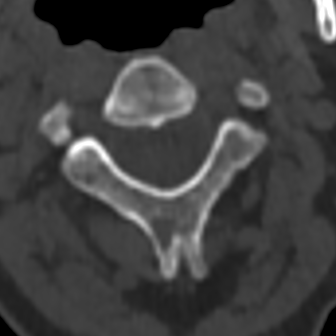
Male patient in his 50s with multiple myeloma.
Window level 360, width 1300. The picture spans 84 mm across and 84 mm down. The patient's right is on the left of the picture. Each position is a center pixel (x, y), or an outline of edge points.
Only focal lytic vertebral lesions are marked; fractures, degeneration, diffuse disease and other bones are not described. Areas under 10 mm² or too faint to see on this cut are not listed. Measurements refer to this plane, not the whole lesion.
Spine CT, axial close-up, standard (polyenergetic) image; unenhanced low-dose dual-energy scan.
The slice passes through C2.
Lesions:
- Lytic lesion, 0.7 x 0.6 cm, at center (164, 233).